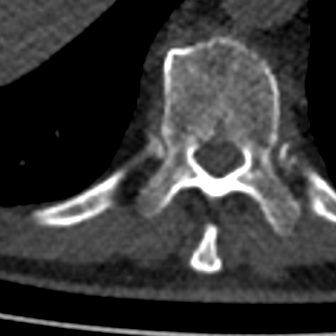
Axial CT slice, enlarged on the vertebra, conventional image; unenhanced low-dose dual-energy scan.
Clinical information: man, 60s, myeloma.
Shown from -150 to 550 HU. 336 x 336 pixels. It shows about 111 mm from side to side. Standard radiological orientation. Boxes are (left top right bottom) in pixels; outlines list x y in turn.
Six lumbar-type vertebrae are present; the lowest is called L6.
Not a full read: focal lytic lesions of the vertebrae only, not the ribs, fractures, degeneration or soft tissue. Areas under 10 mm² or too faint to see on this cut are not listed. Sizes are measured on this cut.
The slice lies in the thoracic spine.
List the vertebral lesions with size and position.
No lytic lesion was outlined on this cut.